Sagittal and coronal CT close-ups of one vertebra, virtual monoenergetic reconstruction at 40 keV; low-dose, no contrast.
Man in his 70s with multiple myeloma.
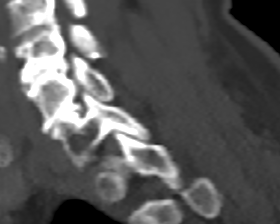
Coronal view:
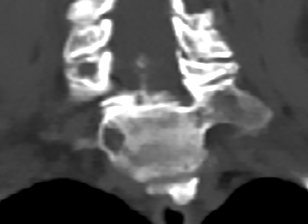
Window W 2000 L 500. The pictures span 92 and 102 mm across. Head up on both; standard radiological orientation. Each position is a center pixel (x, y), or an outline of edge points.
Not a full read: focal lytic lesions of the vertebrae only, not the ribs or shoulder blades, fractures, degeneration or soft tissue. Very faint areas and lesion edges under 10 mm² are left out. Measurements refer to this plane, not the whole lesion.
Region: cervical and thoracic spine.
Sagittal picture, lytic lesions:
13 by 10 mm lytic lesion, outline (62, 123) (74, 126) (71, 132) (73, 134) (82, 134) (85, 125) (96, 125) (98, 131) (89, 142) (89, 146) (77, 154) (69, 148) (70, 135) (60, 128).
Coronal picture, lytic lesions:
Lytic lesion, 10 by 6 mm, at center (114, 137).
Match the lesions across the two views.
Sagittal center (79, 138) matches coronal center (114, 137).